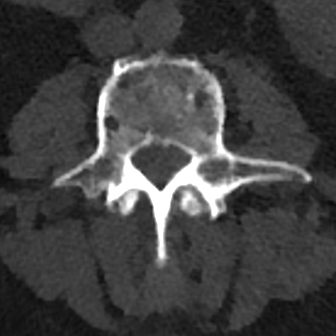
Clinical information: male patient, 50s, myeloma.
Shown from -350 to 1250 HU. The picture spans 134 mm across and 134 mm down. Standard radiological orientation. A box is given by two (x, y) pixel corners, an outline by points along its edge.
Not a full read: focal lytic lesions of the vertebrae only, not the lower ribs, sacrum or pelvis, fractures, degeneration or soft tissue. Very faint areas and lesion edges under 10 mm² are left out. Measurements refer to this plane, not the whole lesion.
Spine CT, axial close-up, virtual monoenergetic reconstruction at 40 keV; low-dose, no contrast.
Lumbar spine.
The slice cuts parts of L3 and L4.
Findings:
6 by 5 mm lytic lesion, at (104, 115)-(118, 129).
7 by 5 mm lytic lesion, at (195, 91)-(207, 108).